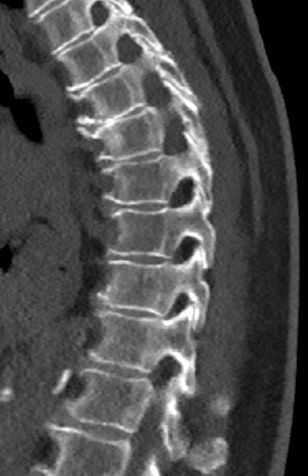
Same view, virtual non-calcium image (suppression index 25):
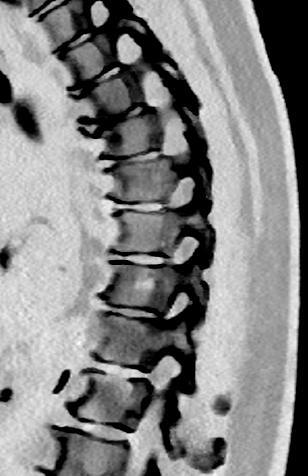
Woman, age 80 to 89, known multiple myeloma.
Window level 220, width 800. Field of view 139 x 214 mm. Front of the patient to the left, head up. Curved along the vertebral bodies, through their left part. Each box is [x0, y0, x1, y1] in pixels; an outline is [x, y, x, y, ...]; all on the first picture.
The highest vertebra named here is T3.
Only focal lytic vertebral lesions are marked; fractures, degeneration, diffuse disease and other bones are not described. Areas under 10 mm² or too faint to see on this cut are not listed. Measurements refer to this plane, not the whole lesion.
First image: sagittal CT reformat of the spine, virtual monoenergetic reconstruction at 80 keV; low-dose, no contrast.
Levels shown: T3 to L1.
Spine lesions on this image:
| Label | Size on this cut | Position |
|---|---|---|
| focal lytic lesion | 6 mm | [139, 279, 152, 287] |